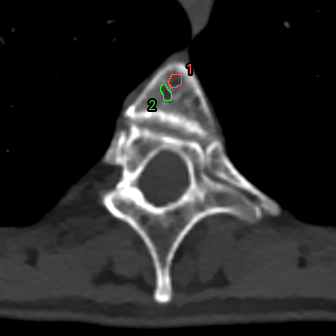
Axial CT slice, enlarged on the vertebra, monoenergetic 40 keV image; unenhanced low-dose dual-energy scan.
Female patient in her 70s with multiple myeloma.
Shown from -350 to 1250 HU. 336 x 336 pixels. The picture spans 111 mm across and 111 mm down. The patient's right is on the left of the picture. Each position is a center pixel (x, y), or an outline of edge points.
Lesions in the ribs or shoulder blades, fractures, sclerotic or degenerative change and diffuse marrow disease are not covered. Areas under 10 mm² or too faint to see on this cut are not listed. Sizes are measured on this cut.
Thoracic spine.
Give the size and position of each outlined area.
1. Focal osteolytic lesion, 4 x 4 mm, at center (174, 80).
2. Focal osteolytic lesion, 5 x 3 mm, at center (165, 92).